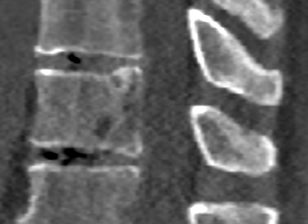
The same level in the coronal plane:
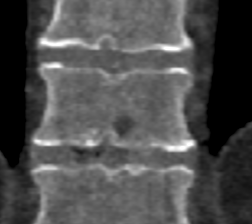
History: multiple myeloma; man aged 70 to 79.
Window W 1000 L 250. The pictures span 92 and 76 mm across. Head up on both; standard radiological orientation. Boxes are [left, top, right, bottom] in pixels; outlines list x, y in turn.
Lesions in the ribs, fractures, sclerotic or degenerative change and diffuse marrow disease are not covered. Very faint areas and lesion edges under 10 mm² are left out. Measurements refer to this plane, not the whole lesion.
Two enlarged CT reformats of a vertebra, sagittal then coronal, standard (polyenergetic) image; low-dose, no contrast.
The pictures show the thoracic spine.
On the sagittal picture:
[{"label": "osteolytic lesion", "size": "6 by 4 mm", "location": "[94, 118, 110, 136]"}]
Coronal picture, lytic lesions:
[{"label": "osteolytic lesion", "size": "6 by 5 mm", "location": "[114, 119, 134, 135]"}]
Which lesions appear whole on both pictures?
The lesion at [94, 118, 110, 136] (sagittal) is the one at [114, 119, 134, 135] (coronal): 5 mm front to back, 6 mm side to side, 6 mm tall.